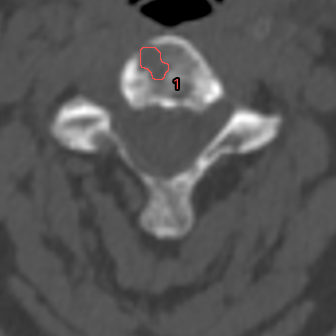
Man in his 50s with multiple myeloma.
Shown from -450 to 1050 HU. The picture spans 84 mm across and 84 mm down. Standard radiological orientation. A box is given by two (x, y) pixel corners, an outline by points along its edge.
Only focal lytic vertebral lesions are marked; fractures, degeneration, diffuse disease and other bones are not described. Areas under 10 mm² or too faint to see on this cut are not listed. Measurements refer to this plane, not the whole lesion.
Axial CT slice, enlarged on the vertebra, conventional image; low-dose, no contrast.
The slice lies in the cervical spine.
Vertebra: (51, 36)-(280, 238).
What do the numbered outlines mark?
1. 9 x 5 mm focal lytic lesion, at (141, 48)-(167, 78).